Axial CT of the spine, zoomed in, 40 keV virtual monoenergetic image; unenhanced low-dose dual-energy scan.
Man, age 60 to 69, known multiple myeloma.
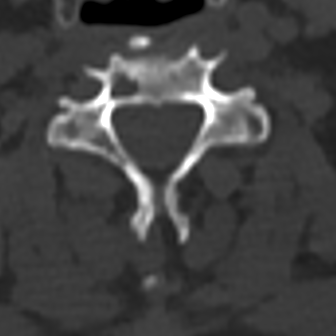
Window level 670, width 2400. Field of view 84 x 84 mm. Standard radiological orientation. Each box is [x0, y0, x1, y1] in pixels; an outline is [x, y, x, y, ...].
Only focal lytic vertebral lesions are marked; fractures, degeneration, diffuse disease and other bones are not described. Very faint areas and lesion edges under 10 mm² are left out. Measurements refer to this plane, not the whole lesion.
The slice lies in the cervical spine.
The slice passes through C5.
C5 lies at [48, 49, 270, 238].
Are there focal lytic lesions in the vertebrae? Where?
[{"label": "osteolytic lesion", "size": "0.8 x 0.5 cm", "location": "[111, 77, 137, 97]"}]